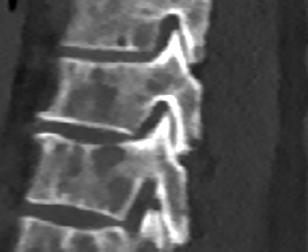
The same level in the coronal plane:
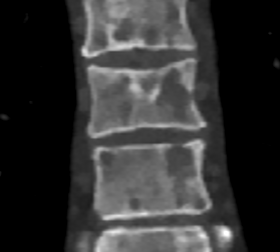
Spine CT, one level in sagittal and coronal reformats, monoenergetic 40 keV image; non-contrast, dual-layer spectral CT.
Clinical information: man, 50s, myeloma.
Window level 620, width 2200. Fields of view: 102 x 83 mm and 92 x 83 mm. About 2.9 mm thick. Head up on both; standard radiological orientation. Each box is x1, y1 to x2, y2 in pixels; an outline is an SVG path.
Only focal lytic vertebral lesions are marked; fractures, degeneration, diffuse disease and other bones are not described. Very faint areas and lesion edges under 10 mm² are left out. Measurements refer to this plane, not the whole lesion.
The pictures show the thoracic spine.
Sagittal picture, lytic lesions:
Focal osteolytic lesion, partly shown, outline M111 0H117L119 3L113 14L100 20L94 19L91 8L101 13Z. Focal osteolytic lesion, 6 x 5 mm, at x1=135 y1=31 x2=149 y2=45. 20 x 17 mm focal osteolytic lesion, outline M96 69L113 76L104 80L107 85L116 89L114 102L108 114L111 118L116 115L112 123L107 120L94 119L91 115L94 101L91 98L84 102L74 116L65 114L63 111L73 91L92 82L91 73Z. Focal osteolytic lesion, 22 x 12 mm, in 2 parts (size of the first), x1=91 y1=144 x2=131 y2=211 and x1=68 y1=146 x2=81 y2=176. Partly shown focal osteolytic lesion, at x1=74 y1=236 x2=95 y2=251.
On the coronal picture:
6 x 4 mm focal osteolytic lesion, at x1=94 y1=32 x2=106 y2=48. Focal osteolytic lesion, 8 x 5 mm, in 2 parts (size of the first), x1=115 y1=19 x2=134 y2=39 and x1=144 y1=26 x2=158 y2=44. Focal osteolytic lesion, 6 x 4 mm, at x1=167 y1=2 x2=179 y2=21. Focal osteolytic lesion, 17 x 11 mm, in 2 parts (size of the first), x1=156 y1=69 x2=190 y2=120 and x1=142 y1=75 x2=157 y2=90. Focal osteolytic lesion, 6 x 5 mm, at x1=100 y1=152 x2=114 y2=169. 12 x 9 mm focal osteolytic lesion, at x1=165 y1=144 x2=193 y2=181.